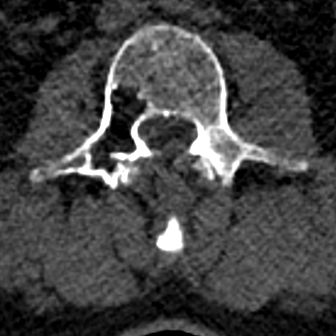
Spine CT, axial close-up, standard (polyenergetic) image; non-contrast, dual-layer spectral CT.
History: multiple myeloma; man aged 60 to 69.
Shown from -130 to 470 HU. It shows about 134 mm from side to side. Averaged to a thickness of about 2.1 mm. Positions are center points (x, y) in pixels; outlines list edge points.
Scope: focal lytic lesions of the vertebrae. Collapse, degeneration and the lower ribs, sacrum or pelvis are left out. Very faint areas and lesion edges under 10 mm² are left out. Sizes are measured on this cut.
Region: lumbar spine.
Spine lesions on this image:
35 mm focal lytic lesion, outline (118, 87) (136, 90) (136, 97) (140, 101) (143, 100) (146, 106) (129, 126) (133, 149) (124, 152) (116, 147) (109, 154) (109, 158) (114, 161) (114, 168) (108, 171) (93, 163) (93, 154) (96, 146) (105, 139) (110, 127) (114, 113) (113, 92).
Summary: one focal lytic lesion.